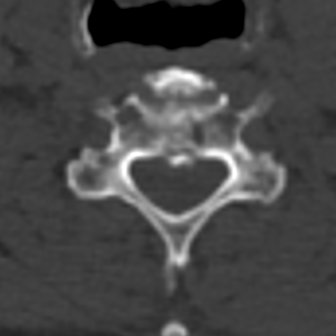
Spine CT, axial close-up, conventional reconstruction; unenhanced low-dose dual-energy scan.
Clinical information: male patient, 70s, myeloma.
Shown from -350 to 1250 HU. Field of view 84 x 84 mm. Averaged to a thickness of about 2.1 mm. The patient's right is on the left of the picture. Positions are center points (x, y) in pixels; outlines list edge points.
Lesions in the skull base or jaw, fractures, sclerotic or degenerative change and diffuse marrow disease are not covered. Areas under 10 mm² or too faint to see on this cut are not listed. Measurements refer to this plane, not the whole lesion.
Cervical spine.
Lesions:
[{"label": "focal osteolytic lesion", "size": "5 x 4 mm", "location": "center (128, 115)"},
{"label": "focal osteolytic lesion", "size": "5 x 3 mm", "location": "in 2 parts (size of the first), center (226, 120) and center (198, 133)"}]